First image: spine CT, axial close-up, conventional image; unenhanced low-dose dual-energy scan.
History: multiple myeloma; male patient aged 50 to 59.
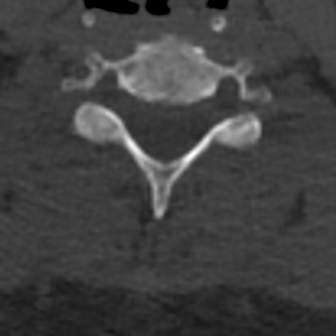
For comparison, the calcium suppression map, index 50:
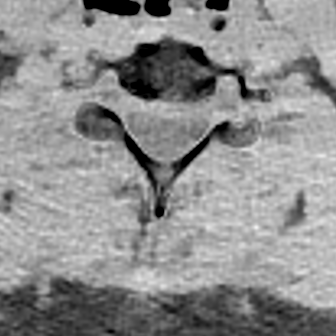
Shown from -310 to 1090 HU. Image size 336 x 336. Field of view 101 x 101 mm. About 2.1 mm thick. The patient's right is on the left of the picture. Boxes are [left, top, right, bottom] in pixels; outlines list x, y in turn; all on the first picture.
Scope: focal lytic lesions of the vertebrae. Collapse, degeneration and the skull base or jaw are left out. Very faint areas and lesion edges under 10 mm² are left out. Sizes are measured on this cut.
The slice lies in the cervical spine.
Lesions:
No lytic lesion was outlined on this cut.